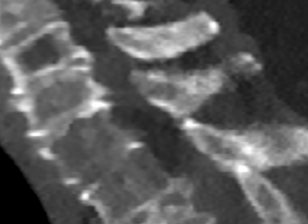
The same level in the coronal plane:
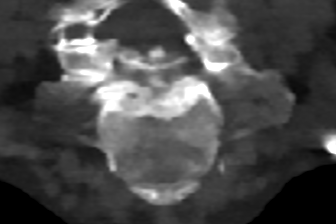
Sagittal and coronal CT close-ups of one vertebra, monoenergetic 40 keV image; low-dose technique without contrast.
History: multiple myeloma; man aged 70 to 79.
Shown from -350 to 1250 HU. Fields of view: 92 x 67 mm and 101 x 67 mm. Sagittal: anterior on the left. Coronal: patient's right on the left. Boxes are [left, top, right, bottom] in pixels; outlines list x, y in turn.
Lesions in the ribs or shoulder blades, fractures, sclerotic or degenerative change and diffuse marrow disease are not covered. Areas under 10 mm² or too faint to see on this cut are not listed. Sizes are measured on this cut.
Cervical and thoracic spine.
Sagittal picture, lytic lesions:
Osteolytic lesion, 13 x 9 mm, at [21, 34, 58, 69].
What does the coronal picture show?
No lytic lesion was outlined on this cut.